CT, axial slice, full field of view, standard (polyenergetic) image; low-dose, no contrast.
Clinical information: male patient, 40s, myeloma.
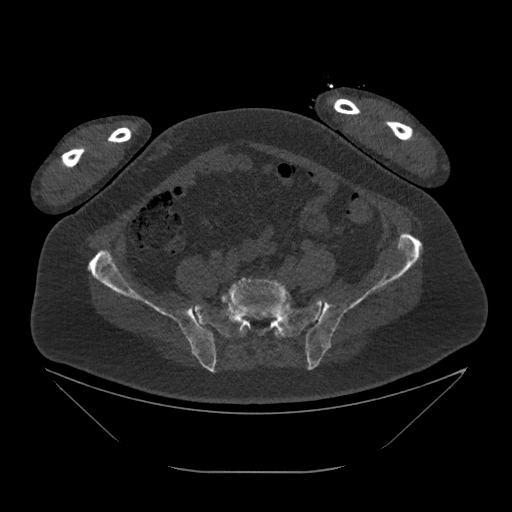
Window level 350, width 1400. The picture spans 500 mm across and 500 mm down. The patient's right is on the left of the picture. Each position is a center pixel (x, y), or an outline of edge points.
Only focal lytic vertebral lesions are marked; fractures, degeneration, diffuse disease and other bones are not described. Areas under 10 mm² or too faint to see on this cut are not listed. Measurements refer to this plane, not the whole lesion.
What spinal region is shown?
The slice lies in the lumbar spine.
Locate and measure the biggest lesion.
No focal lytic lesion is marked on this image.